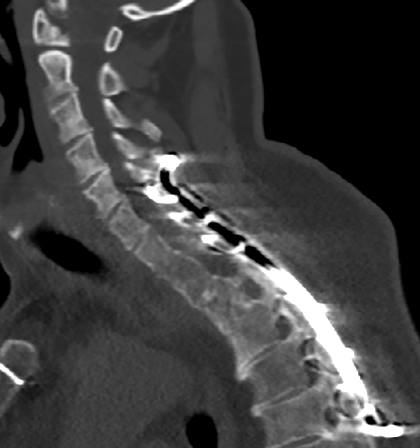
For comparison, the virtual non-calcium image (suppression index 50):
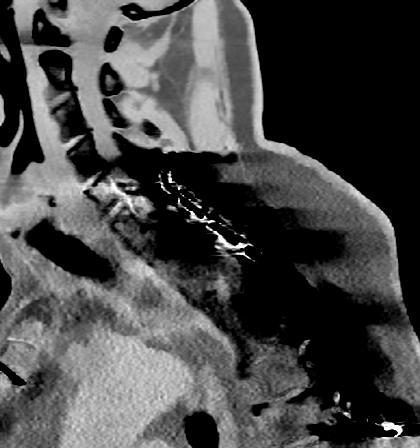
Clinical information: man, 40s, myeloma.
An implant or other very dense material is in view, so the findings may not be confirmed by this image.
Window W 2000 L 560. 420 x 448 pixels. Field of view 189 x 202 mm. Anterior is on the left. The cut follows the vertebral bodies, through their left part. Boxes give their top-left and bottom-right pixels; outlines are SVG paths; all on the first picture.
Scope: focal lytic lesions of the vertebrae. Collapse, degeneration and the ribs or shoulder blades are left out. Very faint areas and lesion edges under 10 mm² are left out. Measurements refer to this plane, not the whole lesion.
First image: sagittal CT reformat of the spine, conventional image; low-dose technique without contrast.
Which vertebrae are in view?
The image shows C1 to T6.
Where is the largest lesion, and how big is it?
No lytic lesion is recorded on this cut.